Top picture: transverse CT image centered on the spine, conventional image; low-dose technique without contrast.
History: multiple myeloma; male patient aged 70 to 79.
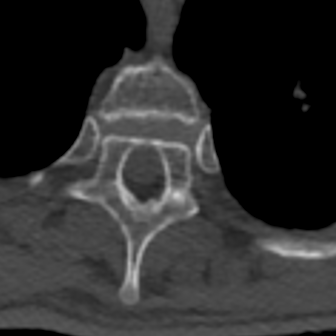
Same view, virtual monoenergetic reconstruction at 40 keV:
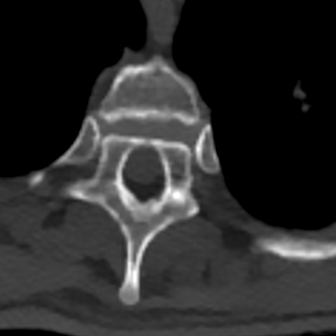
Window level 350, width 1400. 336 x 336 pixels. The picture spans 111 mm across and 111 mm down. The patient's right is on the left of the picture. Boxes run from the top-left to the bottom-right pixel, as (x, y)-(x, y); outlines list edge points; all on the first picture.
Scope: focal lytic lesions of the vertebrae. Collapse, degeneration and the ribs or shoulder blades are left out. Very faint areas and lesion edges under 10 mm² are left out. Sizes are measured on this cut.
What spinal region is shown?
Thoracic spine.
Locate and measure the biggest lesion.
No lytic lesion was outlined on this cut.